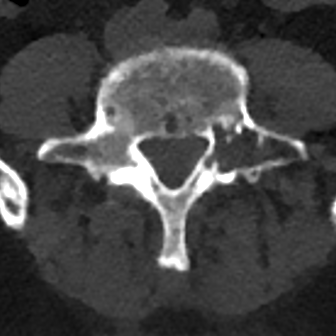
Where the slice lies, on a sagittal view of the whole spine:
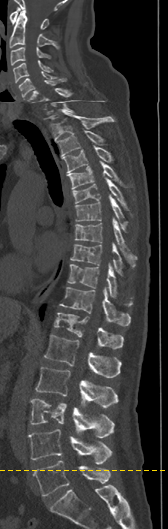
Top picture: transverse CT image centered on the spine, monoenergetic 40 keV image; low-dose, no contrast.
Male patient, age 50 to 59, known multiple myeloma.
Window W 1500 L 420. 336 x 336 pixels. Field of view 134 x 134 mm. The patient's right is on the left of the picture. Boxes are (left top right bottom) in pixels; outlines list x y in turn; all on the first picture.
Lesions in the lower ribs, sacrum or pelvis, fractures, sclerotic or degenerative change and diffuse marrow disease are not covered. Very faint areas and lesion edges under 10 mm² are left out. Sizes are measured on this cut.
Level: L5.
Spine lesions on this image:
8 mm focal lytic lesion, at (164 114 177 133). Focal lytic lesion, 26 mm, outline (215 124 225 131 239 135 244 129 254 131 257 134 255 144 260 156 268 156 268 158 249 167 244 165 226 172 220 169 216 160 208 164 207 159 214 152 217 141 212 129).
Summary: two focal lytic lesions. The largest measures 26 mm.